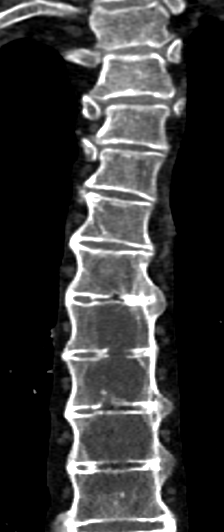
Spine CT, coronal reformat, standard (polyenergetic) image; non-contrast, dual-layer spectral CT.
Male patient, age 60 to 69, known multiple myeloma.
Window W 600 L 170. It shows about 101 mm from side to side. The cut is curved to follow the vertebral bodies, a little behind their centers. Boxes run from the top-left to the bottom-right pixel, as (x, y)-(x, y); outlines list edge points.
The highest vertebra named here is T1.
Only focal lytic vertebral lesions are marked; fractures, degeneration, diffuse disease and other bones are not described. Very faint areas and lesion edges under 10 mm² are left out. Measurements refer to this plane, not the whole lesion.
Levels shown: T1 to T10.
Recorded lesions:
| Finding | Size | Location |
|---|---|---|
| focal lytic lesion | 1.4 x 0.7 cm | (134, 160)-(149, 188) |
| focal lytic lesion | 4.6 x 2.9 cm | outline (116, 303) (134, 311) (136, 318) (143, 317) (147, 324) (147, 340) (136, 341) (123, 355) (138, 361) (149, 382) (141, 387) (141, 395) (135, 400) (112, 395) (106, 404) (107, 392) (103, 387) (99, 401) (92, 402) (85, 371) (90, 363) (110, 356) (108, 347) (96, 346) (96, 328) (90, 327) (88, 332) (87, 323) (96, 317) (96, 307) |
| focal lytic lesion | 3.2 x 2.1 cm | outline (120, 414) (140, 414) (151, 433) (149, 452) (143, 458) (129, 457) (122, 461) (91, 458) (81, 442) (83, 431) (88, 433) (90, 424) (97, 417) |
| focal lytic lesion | 2.3 x 1.0 cm | in 2 parts (size of the first), (85, 473)-(134, 494) and (131, 502)-(138, 513) |